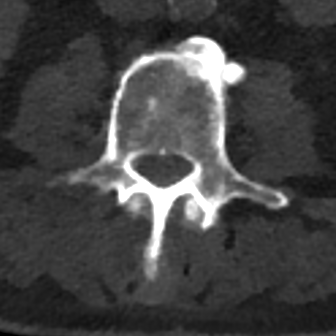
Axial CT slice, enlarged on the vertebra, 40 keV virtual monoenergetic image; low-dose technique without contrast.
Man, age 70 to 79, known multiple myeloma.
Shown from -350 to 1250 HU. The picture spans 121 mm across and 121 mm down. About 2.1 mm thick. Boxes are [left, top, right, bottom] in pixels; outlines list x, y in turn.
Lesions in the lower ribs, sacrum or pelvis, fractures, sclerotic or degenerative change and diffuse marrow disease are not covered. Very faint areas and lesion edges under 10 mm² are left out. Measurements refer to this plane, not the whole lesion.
Region: lumbar spine.
Vertebra: [65, 38, 286, 259].
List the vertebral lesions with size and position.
3.0 x 1.1 cm lytic lesion, outline [149, 66, 156, 69, 151, 74, 151, 77, 156, 80, 156, 92, 145, 99, 142, 112, 135, 119, 134, 125, 121, 143, 119, 142, 119, 101, 127, 90, 127, 80, 140, 69].
In all, one lytic lesion on this image.